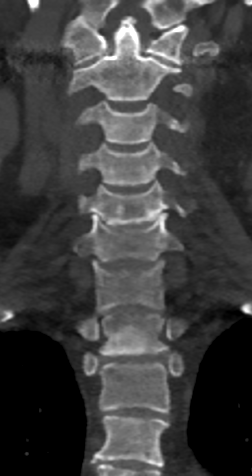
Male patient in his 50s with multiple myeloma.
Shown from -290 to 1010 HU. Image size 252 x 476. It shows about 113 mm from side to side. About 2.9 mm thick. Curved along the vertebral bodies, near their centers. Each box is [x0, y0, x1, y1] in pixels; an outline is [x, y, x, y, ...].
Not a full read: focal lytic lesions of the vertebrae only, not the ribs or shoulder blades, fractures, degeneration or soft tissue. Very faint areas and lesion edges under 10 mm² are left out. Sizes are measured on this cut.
Coronal reconstruction of a spine CT, conventional reconstruction; non-contrast, dual-layer spectral CT.
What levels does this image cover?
The image shows C1 to T4.
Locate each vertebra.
C1: [62, 16, 218, 65]
C2: [71, 17, 192, 100]
C3: [78, 101, 188, 143]
C4: [78, 143, 183, 185]
C5: [80, 181, 191, 224]
C6: [73, 214, 183, 262]
C7: [93, 262, 163, 310]
T1: [99, 313, 168, 355]
T2: [99, 364, 170, 411]
T3: [93, 416, 168, 465]
T4: [97, 465, 159, 475]
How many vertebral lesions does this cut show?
Two focal lytic lesions.
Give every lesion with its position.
Focal lytic lesion, 6 by 4 mm, at [125, 205, 137, 213].
Focal lytic lesion, 8 by 5 mm, at [106, 317, 122, 327].